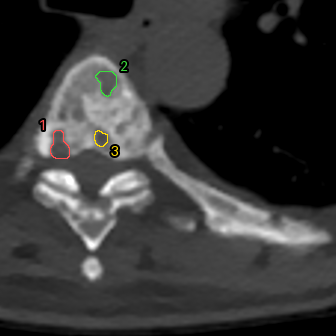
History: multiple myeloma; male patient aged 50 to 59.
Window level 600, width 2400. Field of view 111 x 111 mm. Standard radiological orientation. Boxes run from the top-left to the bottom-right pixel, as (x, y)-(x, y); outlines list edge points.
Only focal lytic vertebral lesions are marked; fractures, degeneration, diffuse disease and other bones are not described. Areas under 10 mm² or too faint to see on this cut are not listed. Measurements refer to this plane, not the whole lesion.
Spine CT, axial close-up, monoenergetic 40 keV image; unenhanced low-dose dual-energy scan.
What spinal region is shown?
Region: thoracic spine.
Levels in the slice: T6 and T7.
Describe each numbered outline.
1. Lytic lesion, 9 by 6 mm, at (51, 131)-(68, 157).
2. Lytic lesion, 8 by 6 mm, at (96, 72)-(115, 95).
3. Lytic lesion, 5 by 4 mm, at (95, 131)-(106, 145).